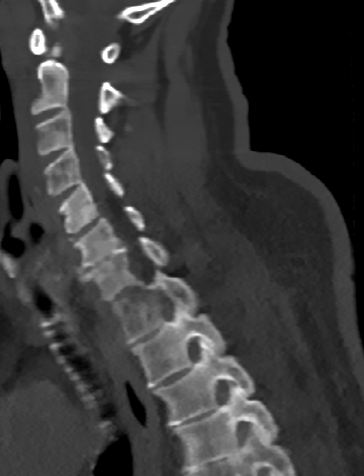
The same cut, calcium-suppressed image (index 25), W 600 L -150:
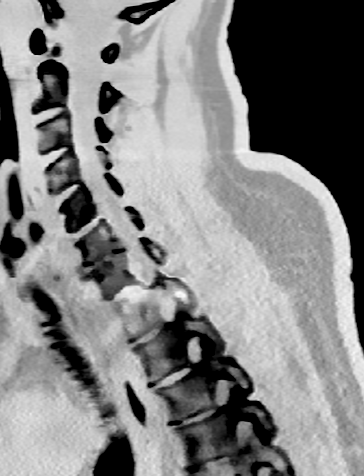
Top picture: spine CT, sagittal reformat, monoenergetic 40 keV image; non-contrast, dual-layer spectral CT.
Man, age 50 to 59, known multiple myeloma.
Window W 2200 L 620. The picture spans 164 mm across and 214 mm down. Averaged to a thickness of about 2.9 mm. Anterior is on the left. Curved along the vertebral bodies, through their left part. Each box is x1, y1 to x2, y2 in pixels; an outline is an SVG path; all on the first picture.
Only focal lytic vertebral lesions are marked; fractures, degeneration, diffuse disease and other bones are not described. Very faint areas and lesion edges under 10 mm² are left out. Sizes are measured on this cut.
The image shows C1 to T5.
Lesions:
Focal lytic lesion, 13 x 7 mm, at x1=129 y1=286 x2=156 y2=302.
In all, one focal lytic lesion on this image.